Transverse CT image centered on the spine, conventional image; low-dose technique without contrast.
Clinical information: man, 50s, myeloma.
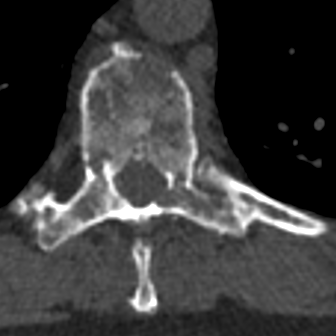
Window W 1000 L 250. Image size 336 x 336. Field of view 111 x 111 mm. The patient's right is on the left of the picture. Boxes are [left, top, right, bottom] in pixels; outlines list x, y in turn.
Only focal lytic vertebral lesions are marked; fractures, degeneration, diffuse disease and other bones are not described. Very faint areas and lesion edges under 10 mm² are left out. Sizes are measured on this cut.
Thoracic spine.
Vertebra: [35, 42, 247, 248].
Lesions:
Focal lytic lesion, 10 x 6 mm, at [89, 90, 108, 118]. Focal lytic lesion, 8 x 5 mm, at [89, 149, 108, 171]. 17 x 10 mm focal lytic lesion, seen as 2 separate areas, of which the first was measured, [130, 57, 173, 93] and [112, 78, 129, 105]. Focal lytic lesion, 11 x 5 mm, at [151, 122, 182, 137].
In all, four focal lytic lesions on this image. The largest measures 17 x 10 mm.